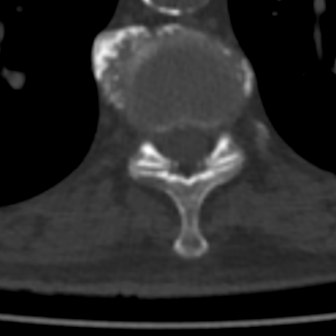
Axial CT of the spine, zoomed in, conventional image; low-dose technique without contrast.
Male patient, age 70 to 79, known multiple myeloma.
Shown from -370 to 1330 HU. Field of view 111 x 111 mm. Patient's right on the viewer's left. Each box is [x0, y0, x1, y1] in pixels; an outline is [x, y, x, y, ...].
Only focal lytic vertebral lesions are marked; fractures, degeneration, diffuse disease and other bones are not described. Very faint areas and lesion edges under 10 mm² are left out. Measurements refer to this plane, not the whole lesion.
Thoracic spine.
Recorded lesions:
No lytic lesion was outlined on this cut.